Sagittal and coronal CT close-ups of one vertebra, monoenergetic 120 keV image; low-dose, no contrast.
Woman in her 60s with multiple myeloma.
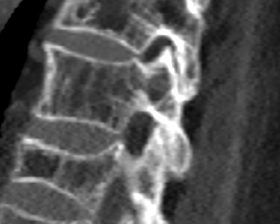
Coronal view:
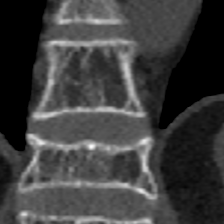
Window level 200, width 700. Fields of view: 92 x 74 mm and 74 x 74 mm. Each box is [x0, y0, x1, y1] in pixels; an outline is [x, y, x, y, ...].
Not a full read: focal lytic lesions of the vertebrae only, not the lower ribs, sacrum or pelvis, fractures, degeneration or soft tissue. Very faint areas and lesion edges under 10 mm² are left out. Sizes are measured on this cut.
The pictures show the thoracic and lumbar spine.
Centered on T12. Neighbors in view: T11, L1 and L2.
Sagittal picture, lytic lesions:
Lytic lesion, partly shown, at [92, 0, 133, 32]. Partly shown lytic lesion, at [155, 0, 182, 25]. Lytic lesion, 20 by 16 mm, outline [86, 63, 94, 69, 105, 68, 109, 82, 120, 85, 119, 94, 108, 90, 103, 92, 106, 103, 111, 107, 105, 121, 92, 115, 90, 102, 81, 105, 72, 114, 68, 113, 67, 98, 71, 95, 71, 85]. Lytic lesion, 12 by 9 mm, in 2 parts (size of the first), [24, 150, 58, 176] and [72, 163, 89, 185].
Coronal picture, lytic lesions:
Lytic lesion, 24 by 20 mm, outline [96, 47, 105, 55, 113, 50, 118, 59, 118, 68, 127, 92, 127, 98, 121, 107, 108, 102, 104, 91, 94, 84, 79, 83, 85, 98, 80, 105, 69, 105, 63, 94, 63, 87, 71, 79, 66, 69, 72, 54, 85, 49, 79, 65, 81, 70, 87, 72, 89, 56]. 11 by 9 mm lytic lesion, at [110, 150, 139, 178].
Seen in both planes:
The lesion at [67, 63, 120, 121] (sagittal) is the one at [63, 47, 127, 107] (coronal): 18 mm front to back, 21 mm side to side, 20 mm tall.